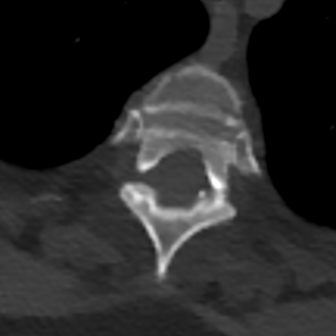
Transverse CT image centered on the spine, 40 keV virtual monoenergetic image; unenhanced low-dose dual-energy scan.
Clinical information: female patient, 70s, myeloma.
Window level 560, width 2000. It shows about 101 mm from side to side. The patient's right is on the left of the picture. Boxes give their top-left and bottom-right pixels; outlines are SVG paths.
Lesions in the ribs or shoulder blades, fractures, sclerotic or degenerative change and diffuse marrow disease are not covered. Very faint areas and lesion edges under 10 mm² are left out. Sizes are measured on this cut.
Thoracic spine.
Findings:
No lytic lesion is recorded on this cut.